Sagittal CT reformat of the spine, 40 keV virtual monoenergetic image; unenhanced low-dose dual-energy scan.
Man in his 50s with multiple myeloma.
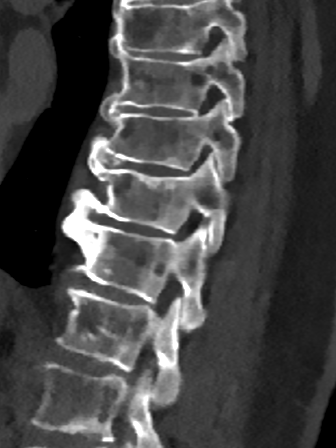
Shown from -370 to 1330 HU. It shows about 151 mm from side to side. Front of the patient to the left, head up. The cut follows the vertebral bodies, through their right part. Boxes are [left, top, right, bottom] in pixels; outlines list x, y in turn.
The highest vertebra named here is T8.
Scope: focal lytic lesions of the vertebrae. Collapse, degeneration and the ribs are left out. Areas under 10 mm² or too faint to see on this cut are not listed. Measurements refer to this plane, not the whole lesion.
Levels shown: T8 to L2.
Recorded lesions:
| Label | Size on this cut | Position |
|---|---|---|
| osteolytic lesion | 17 mm | outline [133, 11, 139, 11, 144, 15, 158, 11, 160, 24, 151, 40, 135, 41, 125, 30, 124, 25, 128, 19, 133, 17] |
| osteolytic lesion | 17 mm | [193, 7, 225, 26] |
| osteolytic lesion | 12 mm | [129, 66, 151, 82] |
| osteolytic lesion | 7 mm | [191, 73, 203, 85] |
| osteolytic lesion | 9 mm | [122, 119, 134, 137] |
| osteolytic lesion | 16 mm | outline [153, 121, 160, 121, 166, 125, 170, 125, 171, 129, 175, 129, 177, 131, 176, 140, 179, 143, 164, 144, 160, 147, 158, 153, 151, 153, 152, 151, 149, 144, 154, 141, 153, 138, 156, 136, 155, 128, 152, 124] |
| osteolytic lesion | 10 mm | [113, 176, 130, 193] |
| osteolytic lesion | 7 mm | [135, 254, 145, 265] |
| osteolytic lesion | 14 mm | outline [88, 303, 95, 303, 96, 307, 99, 309, 98, 316, 101, 323, 95, 326, 97, 328, 97, 332, 95, 333, 89, 330, 79, 330, 79, 313, 81, 311, 81, 306] |
| osteolytic lesion | 12 mm | [130, 319, 147, 341] |
| osteolytic lesion | 11 mm | [98, 398, 110, 421] |